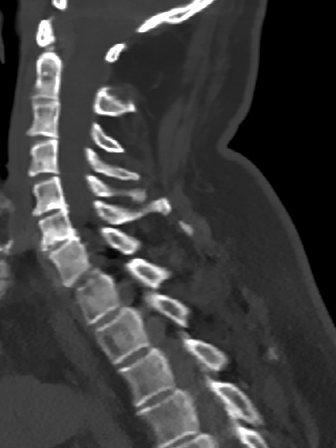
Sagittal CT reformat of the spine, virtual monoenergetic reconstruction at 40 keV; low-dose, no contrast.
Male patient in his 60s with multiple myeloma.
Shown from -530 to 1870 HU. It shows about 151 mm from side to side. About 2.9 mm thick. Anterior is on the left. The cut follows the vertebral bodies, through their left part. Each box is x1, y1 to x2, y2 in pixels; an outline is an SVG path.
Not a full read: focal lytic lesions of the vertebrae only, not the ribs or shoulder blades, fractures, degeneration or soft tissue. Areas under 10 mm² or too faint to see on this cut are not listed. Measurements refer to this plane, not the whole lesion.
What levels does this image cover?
Vertebrae in view: C1 to T5.
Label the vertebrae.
C1: x1=37 y1=20 x2=124 y2=61
C2: x1=34 y1=52 x2=135 y2=115
C3: x1=28 y1=101 x2=122 y2=152
C4: x1=29 y1=139 x2=138 y2=179
C5: x1=32 y1=175 x2=144 y2=214
C6: x1=39 y1=198 x2=170 y2=250
C7: x1=48 y1=224 x2=190 y2=286
T1: x1=76 y1=258 x2=168 y2=323
T2: x1=95 y1=291 x2=188 y2=363
T3: x1=120 y1=335 x2=227 y2=405
T4: x1=139 y1=374 x2=259 y2=447
T5: x1=177 y1=411 x2=268 y2=447
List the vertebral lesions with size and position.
Osteolytic lesion, 10 mm, at x1=104 y1=335 x2=118 y2=354.